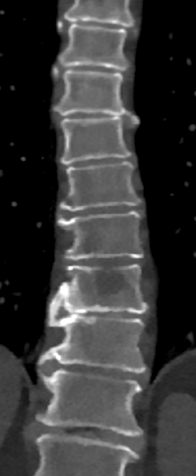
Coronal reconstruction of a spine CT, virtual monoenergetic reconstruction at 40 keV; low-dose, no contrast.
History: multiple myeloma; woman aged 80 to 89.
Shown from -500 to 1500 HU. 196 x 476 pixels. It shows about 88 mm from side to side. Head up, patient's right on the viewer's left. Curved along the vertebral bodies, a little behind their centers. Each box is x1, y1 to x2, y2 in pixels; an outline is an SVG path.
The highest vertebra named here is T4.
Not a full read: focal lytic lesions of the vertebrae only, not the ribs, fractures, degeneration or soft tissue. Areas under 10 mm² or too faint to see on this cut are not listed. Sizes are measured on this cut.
Vertebrae in view: T4 to L1.
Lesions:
| Label | Size on this cut | Position |
|---|---|---|
| focal osteolytic lesion | 16 x 13 mm | outline M98 270H104L106 272L113 270L123 274L126 278L128 287L102 298L98 294V287L96 285V272Z |